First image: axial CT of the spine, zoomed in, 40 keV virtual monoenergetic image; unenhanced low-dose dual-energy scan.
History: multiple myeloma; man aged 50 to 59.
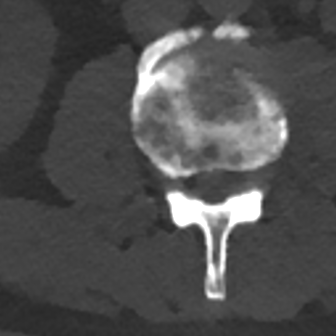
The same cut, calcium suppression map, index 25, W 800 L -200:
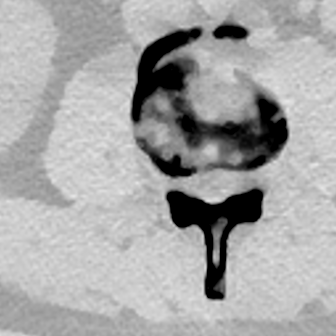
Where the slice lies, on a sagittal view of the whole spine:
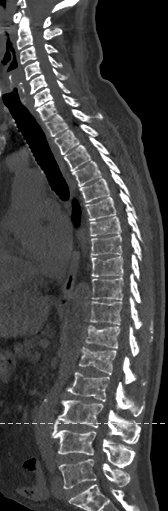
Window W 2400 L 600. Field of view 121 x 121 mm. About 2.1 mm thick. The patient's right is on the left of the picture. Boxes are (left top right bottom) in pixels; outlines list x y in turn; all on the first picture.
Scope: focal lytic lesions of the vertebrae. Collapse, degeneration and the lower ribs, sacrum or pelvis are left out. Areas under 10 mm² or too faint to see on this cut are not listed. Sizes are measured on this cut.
This is L3.
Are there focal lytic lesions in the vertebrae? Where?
- Focal lytic lesion, 11 x 6 mm, at (148 121 168 144).